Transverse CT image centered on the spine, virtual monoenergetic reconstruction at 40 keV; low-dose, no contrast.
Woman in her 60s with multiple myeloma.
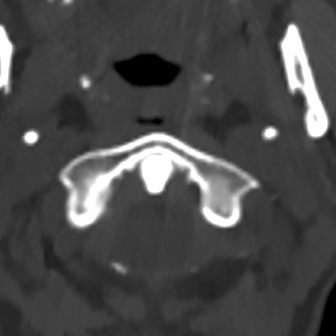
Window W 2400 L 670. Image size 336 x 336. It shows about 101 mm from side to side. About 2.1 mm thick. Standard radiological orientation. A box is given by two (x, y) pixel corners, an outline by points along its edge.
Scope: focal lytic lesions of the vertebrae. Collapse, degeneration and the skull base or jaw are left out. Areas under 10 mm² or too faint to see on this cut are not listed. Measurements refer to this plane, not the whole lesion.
The slice cuts parts of C1 and C2.
C1 lies at (60, 133)-(258, 226).
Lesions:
No lytic lesion was outlined on this cut.